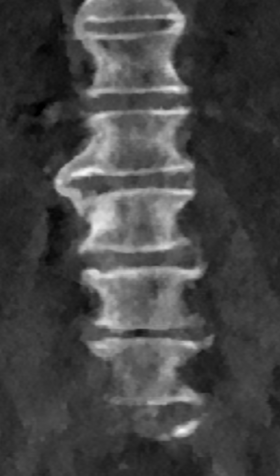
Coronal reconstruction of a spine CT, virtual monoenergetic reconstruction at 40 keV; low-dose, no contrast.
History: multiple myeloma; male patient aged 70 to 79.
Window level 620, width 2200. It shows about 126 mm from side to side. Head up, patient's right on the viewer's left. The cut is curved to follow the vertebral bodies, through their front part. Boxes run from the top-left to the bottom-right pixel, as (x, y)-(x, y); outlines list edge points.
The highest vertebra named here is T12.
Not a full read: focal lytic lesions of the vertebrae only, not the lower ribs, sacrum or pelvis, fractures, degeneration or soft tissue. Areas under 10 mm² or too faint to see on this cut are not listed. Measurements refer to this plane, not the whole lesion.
Vertebrae in view: T12 to L5.
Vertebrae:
T12: (76, 0)-(183, 29); L1: (76, 22)-(187, 95); L2: (55, 107)-(192, 183); L3: (58, 189)-(194, 252); L4: (82, 266)-(202, 329); L5: (89, 337)-(200, 404)
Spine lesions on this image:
4 x 3 mm focal lytic lesion, at (143, 73)-(149, 81). Focal lytic lesion, 7 x 5 mm, at (149, 280)-(163, 290).
Summary: two focal lytic lesions. Largest: 7 x 5 mm.